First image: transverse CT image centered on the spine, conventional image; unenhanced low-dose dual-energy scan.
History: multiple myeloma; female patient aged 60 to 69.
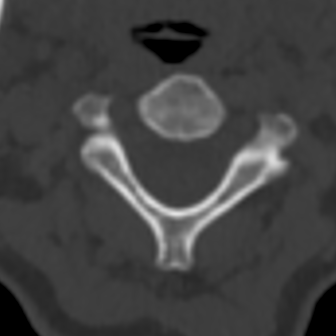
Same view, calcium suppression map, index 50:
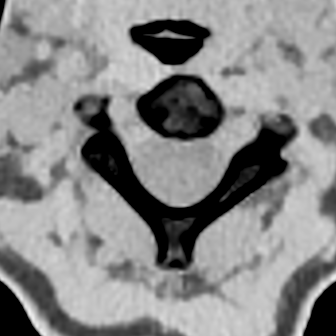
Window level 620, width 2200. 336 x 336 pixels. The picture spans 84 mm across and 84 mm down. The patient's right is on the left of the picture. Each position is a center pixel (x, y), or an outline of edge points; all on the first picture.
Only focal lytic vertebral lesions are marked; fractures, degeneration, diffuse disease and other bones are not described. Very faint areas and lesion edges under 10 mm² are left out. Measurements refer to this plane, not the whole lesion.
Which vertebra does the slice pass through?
The slice passes through C2.
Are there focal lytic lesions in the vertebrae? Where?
No lytic lesion is recorded on this cut.